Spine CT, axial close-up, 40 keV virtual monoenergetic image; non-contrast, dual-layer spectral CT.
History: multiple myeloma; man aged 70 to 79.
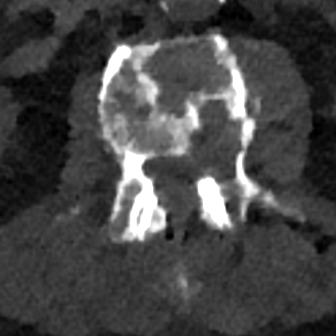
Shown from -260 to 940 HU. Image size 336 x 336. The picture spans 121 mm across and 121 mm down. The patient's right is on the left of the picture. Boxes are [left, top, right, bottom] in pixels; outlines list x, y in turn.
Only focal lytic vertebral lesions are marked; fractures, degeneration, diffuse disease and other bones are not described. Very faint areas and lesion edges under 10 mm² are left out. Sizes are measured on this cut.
Lumbar spine.
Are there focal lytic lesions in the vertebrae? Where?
[{"label": "focal osteolytic lesion", "size": "1.4 x 0.9 cm", "location": "[111, 91, 150, 120]"},
{"label": "focal osteolytic lesion", "size": "0.9 x 0.5 cm", "location": "[120, 60, 135, 85]"},
{"label": "focal osteolytic lesion", "size": "3.0 x 2.5 cm", "location": "in 2 parts (size of the first), outline [199, 40, 210, 45, 216, 62, 227, 76, 216, 90, 190, 91, 184, 100, 183, 115, 170, 115, 160, 108, 157, 99, 160, 84, 144, 70, 144, 63, 161, 48] and outline [210, 100, 221, 100, 227, 116, 241, 124, 238, 130, 241, 148, 235, 155, 232, 166, 227, 168, 190, 149, 190, 136, 199, 132, 204, 123, 201, 109]"}]